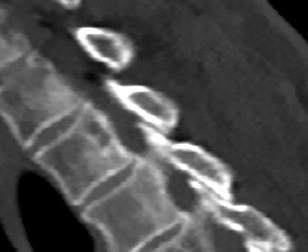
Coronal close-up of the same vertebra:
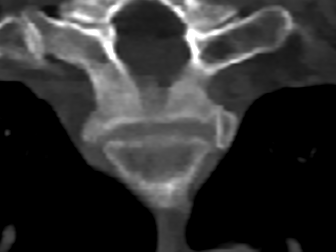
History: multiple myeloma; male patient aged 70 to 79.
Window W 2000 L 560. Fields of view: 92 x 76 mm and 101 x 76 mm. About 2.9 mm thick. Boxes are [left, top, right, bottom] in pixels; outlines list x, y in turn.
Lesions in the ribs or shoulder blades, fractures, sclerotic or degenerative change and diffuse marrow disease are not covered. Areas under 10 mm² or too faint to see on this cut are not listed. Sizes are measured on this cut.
Two enlarged CT reformats of a vertebra, sagittal then coronal, monoenergetic 40 keV image; unenhanced low-dose dual-energy scan.
Region: cervical and thoracic spine.
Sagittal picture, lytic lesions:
Osteolytic lesion, partly visible, at [0, 18, 17, 42]. 6 x 4 mm osteolytic lesion, at [2, 92, 21, 106]. 5 x 3 mm osteolytic lesion, at [19, 122, 34, 133]. 8 x 4 mm osteolytic lesion, at [51, 152, 70, 176]. 8 x 4 mm osteolytic lesion, at [88, 122, 108, 144].
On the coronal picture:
10 x 6 mm osteolytic lesion, outline [128, 153, 139, 165, 143, 165, 146, 156, 150, 156, 153, 165, 150, 174, 144, 175, 139, 170, 128, 169].
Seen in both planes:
The lesion at [51, 152, 70, 176] (sagittal) is the one at [126, 153, 153, 175] (coronal).